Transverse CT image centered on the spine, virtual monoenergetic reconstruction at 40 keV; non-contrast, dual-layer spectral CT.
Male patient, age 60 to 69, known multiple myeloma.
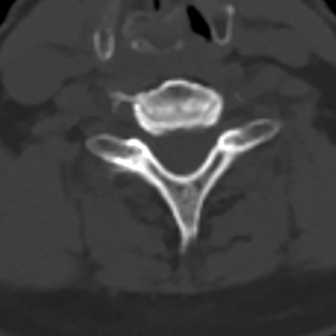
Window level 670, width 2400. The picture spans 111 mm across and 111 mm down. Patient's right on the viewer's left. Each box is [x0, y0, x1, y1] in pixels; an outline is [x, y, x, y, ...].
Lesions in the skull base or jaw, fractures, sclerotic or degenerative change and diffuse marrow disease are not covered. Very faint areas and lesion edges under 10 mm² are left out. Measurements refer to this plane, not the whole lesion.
The slice lies in the cervical spine.
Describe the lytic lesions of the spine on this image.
No lytic lesion was outlined on this cut.